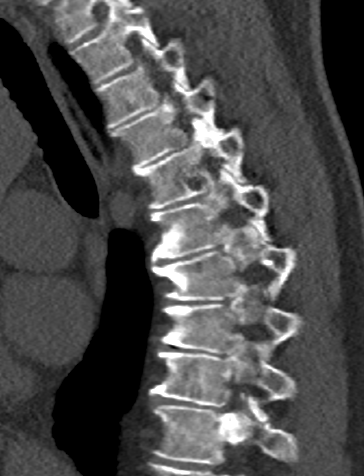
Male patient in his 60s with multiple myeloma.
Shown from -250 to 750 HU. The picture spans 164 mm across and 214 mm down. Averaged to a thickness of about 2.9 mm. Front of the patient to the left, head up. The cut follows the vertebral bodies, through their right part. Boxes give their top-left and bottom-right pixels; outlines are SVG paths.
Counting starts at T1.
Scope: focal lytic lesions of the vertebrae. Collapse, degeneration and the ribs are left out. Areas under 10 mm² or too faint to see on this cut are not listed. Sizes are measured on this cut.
Sagittal CT reformat of the spine, conventional image; unenhanced low-dose dual-energy scan.
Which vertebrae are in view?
Levels shown: T1 to T11.
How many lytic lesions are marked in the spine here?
One lytic lesion.
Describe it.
- 9 by 6 mm lytic lesion, at x1=184 y1=177 x2=202 y2=189.